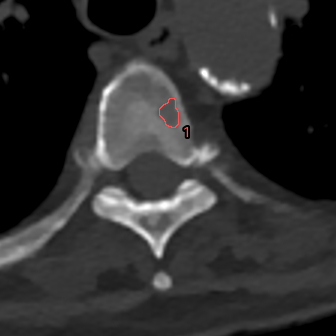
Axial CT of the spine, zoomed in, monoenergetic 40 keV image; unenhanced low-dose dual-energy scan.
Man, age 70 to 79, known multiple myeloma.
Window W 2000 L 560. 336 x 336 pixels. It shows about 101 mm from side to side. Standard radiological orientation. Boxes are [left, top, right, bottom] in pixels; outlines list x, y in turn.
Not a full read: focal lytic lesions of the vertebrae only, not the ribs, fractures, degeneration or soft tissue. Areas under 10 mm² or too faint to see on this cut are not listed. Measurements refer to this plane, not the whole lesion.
The slice lies in the thoracic spine.
Vertebra: [94, 62, 215, 287].
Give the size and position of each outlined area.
1. 0.8 x 0.5 cm lytic lesion, at [160, 99, 177, 126].